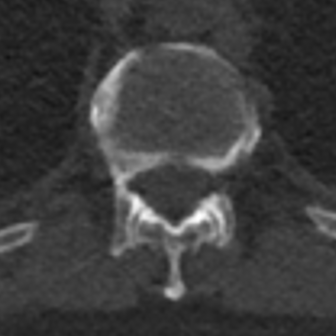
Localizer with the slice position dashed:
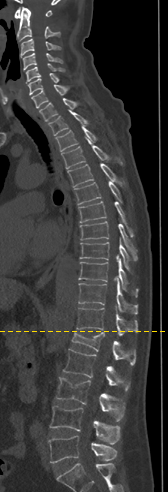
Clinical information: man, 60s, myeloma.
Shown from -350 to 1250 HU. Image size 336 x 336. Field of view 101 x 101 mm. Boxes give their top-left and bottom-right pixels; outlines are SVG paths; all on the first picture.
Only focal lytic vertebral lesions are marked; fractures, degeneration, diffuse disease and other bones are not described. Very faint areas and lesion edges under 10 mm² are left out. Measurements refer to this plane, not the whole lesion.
Top picture: axial CT of the spine, zoomed in, conventional reconstruction; unenhanced low-dose dual-energy scan.
Levels in the slice: T12 and L1.
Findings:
No lytic lesion is recorded on this cut.